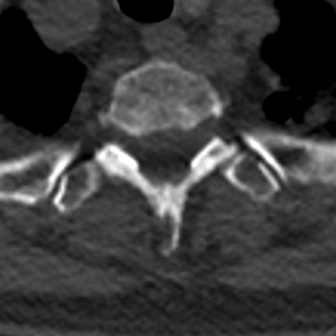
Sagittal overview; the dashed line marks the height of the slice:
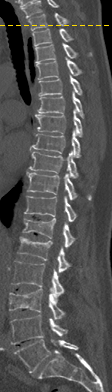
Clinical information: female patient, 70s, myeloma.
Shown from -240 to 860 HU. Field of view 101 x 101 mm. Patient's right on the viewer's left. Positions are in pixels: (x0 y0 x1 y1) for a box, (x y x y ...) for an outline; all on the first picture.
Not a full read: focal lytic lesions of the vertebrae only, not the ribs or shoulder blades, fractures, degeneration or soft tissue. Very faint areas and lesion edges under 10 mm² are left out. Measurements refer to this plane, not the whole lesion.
Top picture: spine CT, axial close-up, conventional image; low-dose, no contrast.
Levels in the slice: T1 and T2.
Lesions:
No lytic lesion was outlined on this cut.